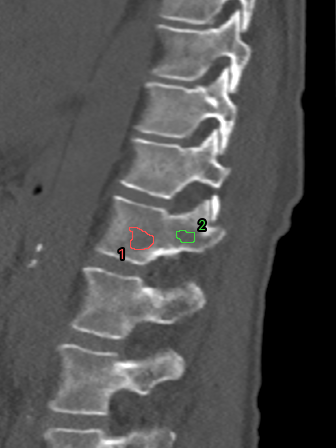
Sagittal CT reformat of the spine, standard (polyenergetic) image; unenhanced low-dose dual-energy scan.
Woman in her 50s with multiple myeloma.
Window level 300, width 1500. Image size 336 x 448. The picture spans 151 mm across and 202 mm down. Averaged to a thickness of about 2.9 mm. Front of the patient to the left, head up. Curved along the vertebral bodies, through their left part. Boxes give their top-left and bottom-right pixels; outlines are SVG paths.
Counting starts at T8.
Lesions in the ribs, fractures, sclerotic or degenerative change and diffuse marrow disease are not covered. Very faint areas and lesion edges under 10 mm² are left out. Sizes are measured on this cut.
Levels shown: T8 to L3.
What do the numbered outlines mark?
1. 12 by 9 mm focal lytic lesion, at x1=130 y1=228 x2=152 y2=248; about 120 HU inside.
2. 8 by 5 mm focal lytic lesion, at x1=177 y1=231 x2=193 y2=241.